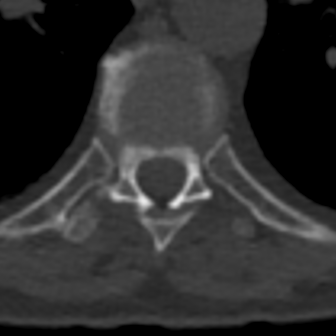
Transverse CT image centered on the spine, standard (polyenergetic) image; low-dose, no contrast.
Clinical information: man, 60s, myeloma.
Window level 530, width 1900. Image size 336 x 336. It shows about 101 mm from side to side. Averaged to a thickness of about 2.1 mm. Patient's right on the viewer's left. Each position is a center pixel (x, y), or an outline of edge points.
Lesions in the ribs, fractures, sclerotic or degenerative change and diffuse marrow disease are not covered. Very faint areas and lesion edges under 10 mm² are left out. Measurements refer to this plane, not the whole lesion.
Thoracic spine.
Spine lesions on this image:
No focal lytic lesion is marked on this image.